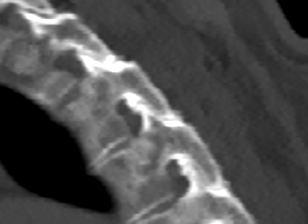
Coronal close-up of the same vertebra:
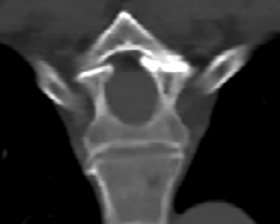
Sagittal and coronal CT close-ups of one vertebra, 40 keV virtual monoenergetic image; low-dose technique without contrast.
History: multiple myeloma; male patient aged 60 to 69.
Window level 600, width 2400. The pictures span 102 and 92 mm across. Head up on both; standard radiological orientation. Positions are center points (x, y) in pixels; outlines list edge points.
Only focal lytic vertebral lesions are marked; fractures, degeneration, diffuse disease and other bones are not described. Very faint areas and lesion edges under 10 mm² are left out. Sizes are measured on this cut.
The pictures show the thoracic spine.
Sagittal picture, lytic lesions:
| Finding | Size | Location |
|---|---|---|
| lytic lesion | 10 x 7 mm | center (109, 132) |
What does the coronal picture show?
| Finding | Size | Location |
|---|---|---|
| lytic lesion | 8 x 4 mm | center (175, 128) |
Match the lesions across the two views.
The lesion at center (109, 132) (sagittal) is the one at center (175, 128) (coronal).